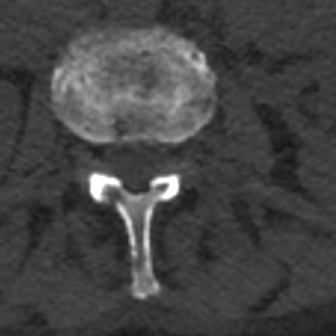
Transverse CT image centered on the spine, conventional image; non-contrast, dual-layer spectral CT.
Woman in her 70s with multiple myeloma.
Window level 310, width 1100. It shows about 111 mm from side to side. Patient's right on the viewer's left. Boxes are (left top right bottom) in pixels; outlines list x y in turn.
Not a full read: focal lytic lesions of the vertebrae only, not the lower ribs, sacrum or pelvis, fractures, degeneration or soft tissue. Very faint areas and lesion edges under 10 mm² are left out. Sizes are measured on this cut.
Lumbar spine.
Lesions:
Focal osteolytic lesion, 6 x 4 mm, at (114 119 128 137).
Total: one focal osteolytic lesion.